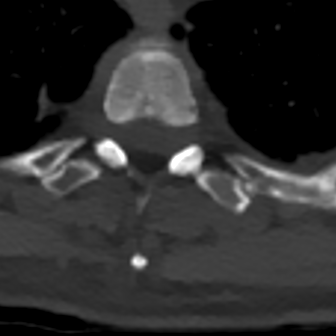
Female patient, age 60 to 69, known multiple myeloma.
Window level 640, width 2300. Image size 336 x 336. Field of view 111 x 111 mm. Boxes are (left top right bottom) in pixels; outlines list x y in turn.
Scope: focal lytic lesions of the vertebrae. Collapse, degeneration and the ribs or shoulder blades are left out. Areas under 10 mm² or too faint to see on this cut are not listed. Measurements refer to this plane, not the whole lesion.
Axial CT slice, enlarged on the vertebra, virtual monoenergetic reconstruction at 40 keV; non-contrast, dual-layer spectral CT.
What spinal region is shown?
Thoracic spine.
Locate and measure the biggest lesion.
No lytic lesion was outlined on this cut.